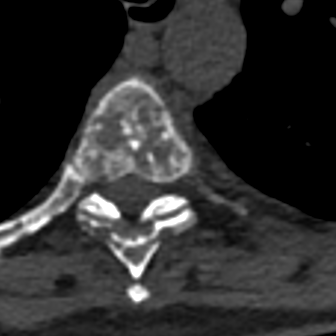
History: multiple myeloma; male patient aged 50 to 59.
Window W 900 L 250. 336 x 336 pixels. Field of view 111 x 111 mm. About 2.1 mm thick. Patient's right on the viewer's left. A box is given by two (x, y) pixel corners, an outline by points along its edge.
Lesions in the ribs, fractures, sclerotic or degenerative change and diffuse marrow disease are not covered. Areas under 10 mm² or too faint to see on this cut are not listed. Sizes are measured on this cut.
Spine CT, axial close-up, conventional reconstruction; low-dose, no contrast.
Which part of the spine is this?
The slice lies in the thoracic spine.
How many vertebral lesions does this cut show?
Three focal lytic lesions.
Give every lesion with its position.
Focal lytic lesion, 13 x 9 mm, outline (111, 111) (122, 113) (119, 126) (125, 136) (125, 144) (114, 149) (107, 149) (97, 142) (97, 133) (102, 130) (102, 124) (97, 121) (97, 118) (106, 117).
Focal lytic lesion, 15 x 10 mm, outline (151, 129) (157, 130) (158, 141) (171, 141) (175, 148) (163, 163) (159, 163) (147, 150) (143, 156) (149, 167) (142, 172) (132, 154) (143, 146).
Focal lytic lesion, 6 x 4 mm, at (138, 107)-(149, 122).